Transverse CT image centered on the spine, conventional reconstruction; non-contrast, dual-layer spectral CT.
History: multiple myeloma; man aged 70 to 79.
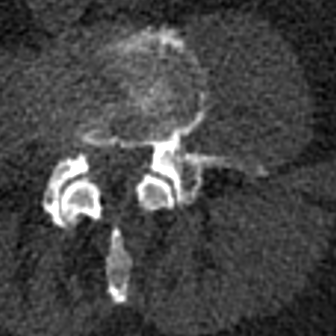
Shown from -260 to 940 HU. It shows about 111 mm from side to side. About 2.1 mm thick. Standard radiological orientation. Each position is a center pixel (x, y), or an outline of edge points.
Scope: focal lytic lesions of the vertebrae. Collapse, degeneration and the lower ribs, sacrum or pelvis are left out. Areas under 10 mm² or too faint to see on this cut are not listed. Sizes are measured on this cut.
Lumbar spine.
The slice cuts parts of L3 and L4.
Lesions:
No lytic lesion was outlined on this cut.